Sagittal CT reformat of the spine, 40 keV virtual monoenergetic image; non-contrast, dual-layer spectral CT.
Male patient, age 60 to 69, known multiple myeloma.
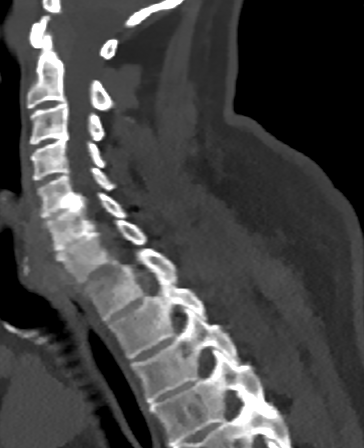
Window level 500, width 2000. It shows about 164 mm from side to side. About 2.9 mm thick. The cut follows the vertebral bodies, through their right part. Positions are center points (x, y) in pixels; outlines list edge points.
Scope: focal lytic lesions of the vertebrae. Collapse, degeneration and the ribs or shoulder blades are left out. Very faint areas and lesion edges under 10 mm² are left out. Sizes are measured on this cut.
Vertebrae in view: C1 to T5.
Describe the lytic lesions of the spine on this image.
[{"label": "focal osteolytic lesion", "size": "7 x 4 mm", "location": "center (186, 350)"},
{"label": "focal osteolytic lesion", "size": "11 x 4 mm", "location": "in 2 parts (size of the first), center (180, 413) and center (195, 412)"},
{"label": "focal osteolytic lesion", "size": "partly shown", "location": "center (238, 443)"}]